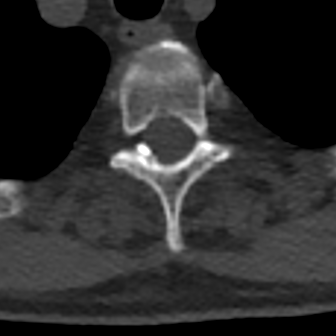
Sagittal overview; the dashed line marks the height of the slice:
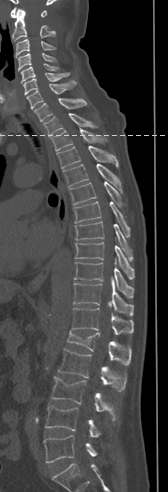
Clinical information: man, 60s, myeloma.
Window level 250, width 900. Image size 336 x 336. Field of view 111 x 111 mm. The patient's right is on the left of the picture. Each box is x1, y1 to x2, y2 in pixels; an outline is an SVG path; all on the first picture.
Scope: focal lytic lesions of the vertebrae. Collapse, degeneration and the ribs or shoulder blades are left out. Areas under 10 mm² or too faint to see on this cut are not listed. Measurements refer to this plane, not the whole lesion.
First image: transverse CT image centered on the spine, monoenergetic 80 keV image; low-dose, no contrast.
The slice cuts parts of T2 and T3.
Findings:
No lytic lesion was outlined on this cut.